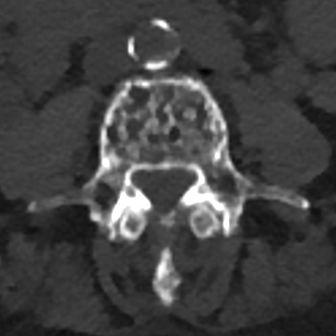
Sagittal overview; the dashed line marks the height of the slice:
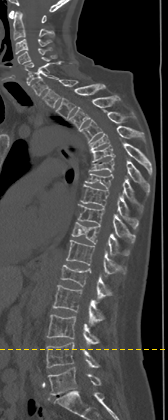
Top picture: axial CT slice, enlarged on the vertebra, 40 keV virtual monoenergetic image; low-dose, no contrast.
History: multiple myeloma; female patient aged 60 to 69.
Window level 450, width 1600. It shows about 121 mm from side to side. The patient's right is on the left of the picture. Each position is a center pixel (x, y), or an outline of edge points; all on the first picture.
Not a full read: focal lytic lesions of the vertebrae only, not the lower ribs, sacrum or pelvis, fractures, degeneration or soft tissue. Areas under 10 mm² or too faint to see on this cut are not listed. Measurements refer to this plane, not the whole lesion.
The slice cuts parts of L3 and L4.
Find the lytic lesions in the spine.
| Finding | Size | Location |
|---|---|---|
| lytic lesion | 18 by 12 mm | in 8 parts (size of the first), outline (192, 91) (197, 94) (195, 99) (198, 102) (203, 100) (206, 119) (202, 127) (211, 132) (212, 135) (209, 139) (206, 139) (196, 129) (194, 125) (196, 111) (191, 106) (184, 109) (184, 121) (175, 119) (175, 108) (180, 107) (182, 105) (180, 100), center (136, 99), outline (147, 111) (149, 116) (139, 129) (137, 138) (130, 139) (126, 130) (126, 121) (130, 118) (138, 120), outline (173, 126) (179, 130) (181, 135) (179, 138) (159, 144) (150, 143) (149, 134) (167, 134), outline (167, 86) (172, 87) (174, 92) (171, 99) (163, 105) (163, 111) (167, 117) (165, 122) (161, 124) (156, 116) (156, 110) (164, 99) (164, 89), center (152, 156), center (113, 128) and center (177, 153) |
| lytic lesion | 7 by 6 mm | center (224, 182) |